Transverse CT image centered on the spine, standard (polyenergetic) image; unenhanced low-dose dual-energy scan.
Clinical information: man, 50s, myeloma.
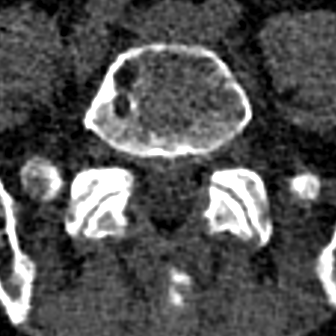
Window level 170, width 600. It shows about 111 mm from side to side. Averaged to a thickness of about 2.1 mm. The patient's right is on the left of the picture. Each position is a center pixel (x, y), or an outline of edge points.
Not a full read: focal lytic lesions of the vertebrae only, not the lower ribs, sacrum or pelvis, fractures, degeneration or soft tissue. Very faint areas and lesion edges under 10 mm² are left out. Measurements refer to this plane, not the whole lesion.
Lumbar spine.
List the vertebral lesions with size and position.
8 by 6 mm lytic lesion, in 2 parts (size of the first), center (125, 77) and center (122, 105).
Summary: one lytic lesion.